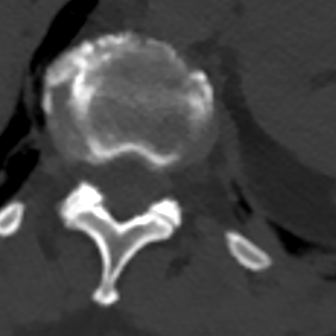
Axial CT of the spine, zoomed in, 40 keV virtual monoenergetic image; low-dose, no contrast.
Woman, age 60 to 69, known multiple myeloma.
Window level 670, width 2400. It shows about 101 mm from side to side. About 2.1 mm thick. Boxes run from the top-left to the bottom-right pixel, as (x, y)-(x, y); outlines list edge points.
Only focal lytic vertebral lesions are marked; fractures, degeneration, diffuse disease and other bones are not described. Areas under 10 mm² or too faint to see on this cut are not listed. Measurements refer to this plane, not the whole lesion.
The slice lies in the thoracic and lumbar spine.
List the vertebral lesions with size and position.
No lytic lesion was outlined on this cut.